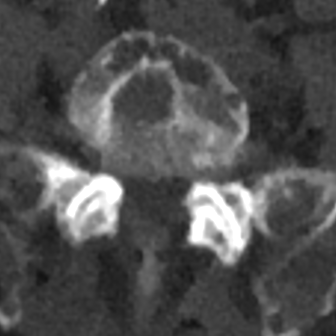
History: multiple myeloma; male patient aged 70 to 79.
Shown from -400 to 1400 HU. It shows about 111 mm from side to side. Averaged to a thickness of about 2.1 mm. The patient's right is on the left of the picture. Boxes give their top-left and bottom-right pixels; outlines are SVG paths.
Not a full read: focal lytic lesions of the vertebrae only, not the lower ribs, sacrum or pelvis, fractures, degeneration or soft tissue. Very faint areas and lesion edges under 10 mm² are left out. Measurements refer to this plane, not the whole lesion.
Axial CT of the spine, zoomed in, 40 keV virtual monoenergetic image; non-contrast, dual-layer spectral CT.
Region: lumbar spine.
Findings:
- 20 by 8 mm focal osteolytic lesion, in 2 parts (size of the first), outline M166 43L171 44L172 51L180 61L190 58L203 64L204 71L210 75L205 87L184 80L176 72L172 62L159 49Z and outline M139 39H142L153 50L152 57L143 52L129 69H123L120 72L107 67L116 62L122 42L132 43Z.